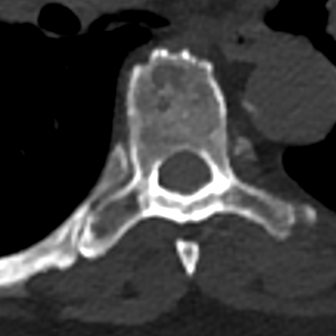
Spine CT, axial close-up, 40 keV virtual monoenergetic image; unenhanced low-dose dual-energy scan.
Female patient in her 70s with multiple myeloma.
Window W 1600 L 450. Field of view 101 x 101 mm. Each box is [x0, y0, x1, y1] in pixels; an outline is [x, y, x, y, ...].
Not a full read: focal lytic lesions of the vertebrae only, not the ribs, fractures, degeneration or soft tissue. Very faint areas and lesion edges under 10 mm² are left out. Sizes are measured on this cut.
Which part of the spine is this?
The slice lies in the thoracic spine.
The slice cuts parts of T6 and T7.
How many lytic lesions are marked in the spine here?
One focal lytic lesion.
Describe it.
11 x 7 mm focal lytic lesion, at [152, 64, 185, 91].